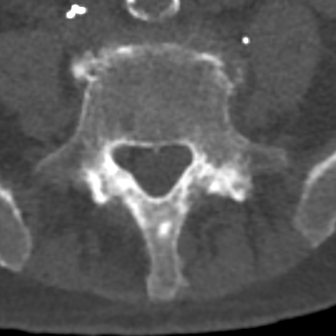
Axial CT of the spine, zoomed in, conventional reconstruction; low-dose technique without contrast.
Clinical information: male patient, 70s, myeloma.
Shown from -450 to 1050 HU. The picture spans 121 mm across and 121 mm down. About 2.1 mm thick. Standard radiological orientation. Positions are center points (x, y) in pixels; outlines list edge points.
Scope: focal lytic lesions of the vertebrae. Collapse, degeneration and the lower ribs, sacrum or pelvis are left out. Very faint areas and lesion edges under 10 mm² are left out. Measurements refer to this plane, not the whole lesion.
Lumbar spine.
Level: L5.
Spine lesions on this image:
Focal lytic lesion, 7 x 5 mm, at center (127, 121).
Summary: one focal lytic lesion.